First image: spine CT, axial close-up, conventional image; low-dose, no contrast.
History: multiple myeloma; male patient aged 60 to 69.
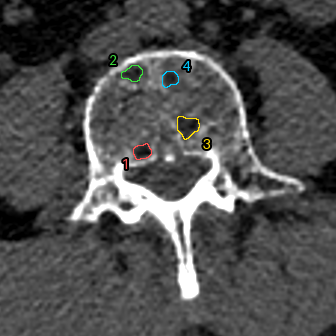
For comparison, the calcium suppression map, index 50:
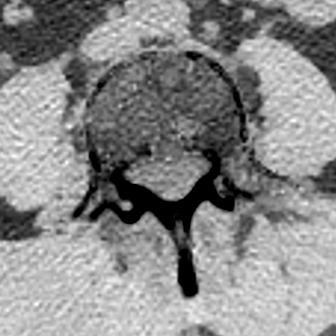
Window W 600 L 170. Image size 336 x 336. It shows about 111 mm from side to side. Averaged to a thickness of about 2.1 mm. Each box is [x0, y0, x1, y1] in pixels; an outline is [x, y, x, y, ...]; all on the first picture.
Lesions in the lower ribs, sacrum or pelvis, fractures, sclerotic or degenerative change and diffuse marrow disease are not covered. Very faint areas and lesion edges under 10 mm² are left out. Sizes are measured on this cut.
The slice lies in the lumbar spine.
The slice passes through L4.
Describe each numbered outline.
1. Focal osteolytic lesion, 6 mm, at [134, 144, 150, 158].
2. 7 mm focal osteolytic lesion, at [122, 66, 141, 80].
3. 7 mm focal osteolytic lesion, at [178, 117, 198, 138].
4. Focal osteolytic lesion, 6 mm, at [163, 72, 177, 86].